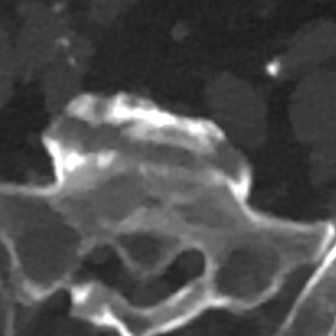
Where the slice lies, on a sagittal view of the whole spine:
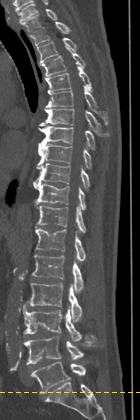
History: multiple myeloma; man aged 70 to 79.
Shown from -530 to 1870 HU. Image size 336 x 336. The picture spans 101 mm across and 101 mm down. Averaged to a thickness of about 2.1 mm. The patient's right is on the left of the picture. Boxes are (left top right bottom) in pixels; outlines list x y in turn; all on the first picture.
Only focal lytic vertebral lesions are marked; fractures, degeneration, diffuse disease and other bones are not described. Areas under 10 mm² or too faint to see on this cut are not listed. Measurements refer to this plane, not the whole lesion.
First image: spine CT, axial close-up, virtual monoenergetic reconstruction at 40 keV; low-dose, no contrast.
This is L5.
The vertebra's cross-section is at (68 95 223 152).
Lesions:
No lytic lesion is recorded on this cut.